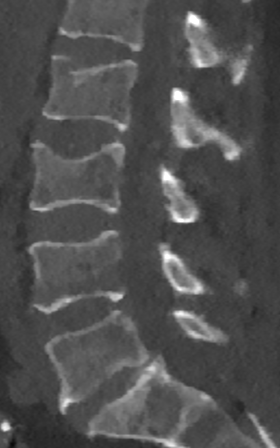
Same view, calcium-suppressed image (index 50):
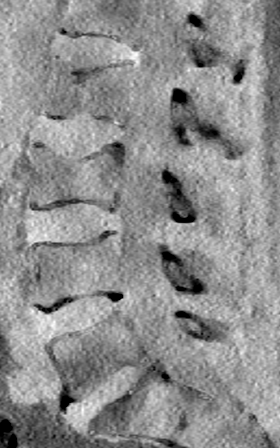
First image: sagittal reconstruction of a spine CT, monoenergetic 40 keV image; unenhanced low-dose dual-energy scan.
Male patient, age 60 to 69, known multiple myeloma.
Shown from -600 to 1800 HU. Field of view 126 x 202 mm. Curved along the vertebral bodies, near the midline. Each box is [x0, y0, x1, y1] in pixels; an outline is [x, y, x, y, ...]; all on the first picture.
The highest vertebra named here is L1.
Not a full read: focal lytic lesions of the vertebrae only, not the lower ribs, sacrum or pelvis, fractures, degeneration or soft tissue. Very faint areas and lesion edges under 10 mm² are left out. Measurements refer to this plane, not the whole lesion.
The image shows L1 to L5.
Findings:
- Osteolytic lesion, 2.0 x 1.4 cm, outline [101, 155, 111, 155, 115, 163, 114, 170, 107, 175, 107, 181, 112, 188, 111, 197, 109, 198, 101, 197, 97, 191, 102, 185, 99, 174, 103, 169, 100, 167, 96, 169, 92, 181, 87, 181, 88, 175, 84, 173, 88, 166, 86, 163, 88, 160, 97, 159].
- Osteolytic lesion, 2.5 x 2.0 cm, at [76, 249, 124, 293].
- Osteolytic lesion, 2.5 x 1.3 cm, outline [108, 324, 121, 327, 126, 335, 124, 336, 133, 339, 133, 343, 137, 347, 136, 354, 109, 352, 110, 350, 107, 347, 105, 337, 102, 335, 84, 335].